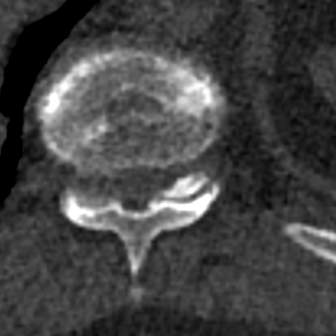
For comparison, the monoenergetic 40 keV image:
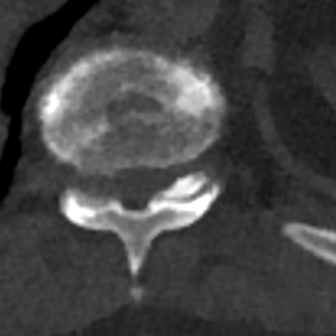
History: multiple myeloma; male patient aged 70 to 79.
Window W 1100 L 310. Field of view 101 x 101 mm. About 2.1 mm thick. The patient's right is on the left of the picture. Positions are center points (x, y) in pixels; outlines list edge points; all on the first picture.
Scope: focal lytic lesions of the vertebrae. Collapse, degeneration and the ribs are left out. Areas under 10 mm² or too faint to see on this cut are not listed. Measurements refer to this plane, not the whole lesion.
Top picture: axial CT of the spine, zoomed in, conventional image; low-dose, no contrast.
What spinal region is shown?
The slice lies in the thoracic spine.
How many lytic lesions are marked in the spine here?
No focal lytic lesion is marked on this image.